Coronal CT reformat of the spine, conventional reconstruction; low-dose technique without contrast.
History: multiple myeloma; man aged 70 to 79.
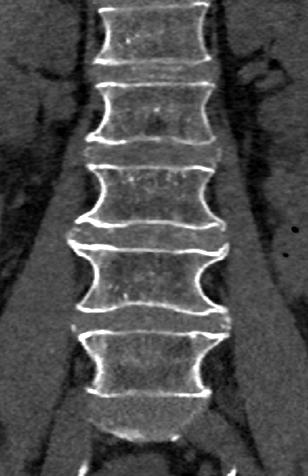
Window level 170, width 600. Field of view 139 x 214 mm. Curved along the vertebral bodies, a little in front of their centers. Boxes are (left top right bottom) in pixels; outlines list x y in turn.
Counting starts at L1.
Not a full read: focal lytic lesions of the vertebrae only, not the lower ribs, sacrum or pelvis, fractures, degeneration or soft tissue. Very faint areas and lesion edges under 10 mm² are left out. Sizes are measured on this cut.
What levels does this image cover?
The image shows L1 to L5.
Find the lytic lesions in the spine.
No lytic lesion was outlined on this cut.